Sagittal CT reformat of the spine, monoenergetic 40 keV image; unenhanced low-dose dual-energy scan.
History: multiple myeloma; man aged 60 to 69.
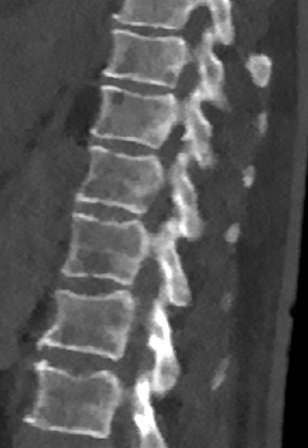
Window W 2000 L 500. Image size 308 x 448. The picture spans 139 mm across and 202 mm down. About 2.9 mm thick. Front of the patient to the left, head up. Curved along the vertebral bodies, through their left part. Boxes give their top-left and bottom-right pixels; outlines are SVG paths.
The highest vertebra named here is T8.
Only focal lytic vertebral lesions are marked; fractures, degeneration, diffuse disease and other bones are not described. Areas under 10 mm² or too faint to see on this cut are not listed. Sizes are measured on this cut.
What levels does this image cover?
Vertebrae in view: T8 to L2.
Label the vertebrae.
T8: x1=114 y1=0 x2=269 y2=85
T9: x1=103 y1=30 x2=223 y2=105
T10: x1=92 y1=86 x2=249 y2=177
T11: x1=77 y1=146 x2=237 y2=240
T12: x1=61 y1=213 x2=230 y2=306
L1: x1=38 y1=290 x2=223 y2=394
L2: x1=25 y1=361 x2=165 y2=447
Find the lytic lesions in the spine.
- 12 x 8 mm lytic lesion, at x1=116 y1=49 x2=138 y2=72.
- 8 x 4 mm lytic lesion, at x1=98 y1=120 x2=110 y2=133.
- 7 x 5 mm lytic lesion, at x1=112 y1=92 x2=123 y2=104.
- 13 x 10 mm lytic lesion, in 2 parts (size of the first), x1=82 y1=251 x2=108 y2=273 and x1=79 y1=235 x2=89 y2=241.